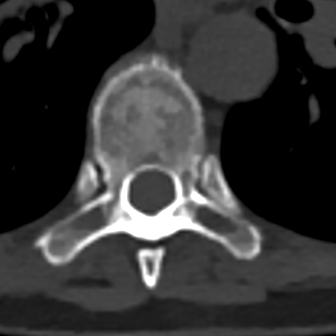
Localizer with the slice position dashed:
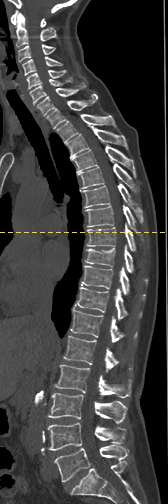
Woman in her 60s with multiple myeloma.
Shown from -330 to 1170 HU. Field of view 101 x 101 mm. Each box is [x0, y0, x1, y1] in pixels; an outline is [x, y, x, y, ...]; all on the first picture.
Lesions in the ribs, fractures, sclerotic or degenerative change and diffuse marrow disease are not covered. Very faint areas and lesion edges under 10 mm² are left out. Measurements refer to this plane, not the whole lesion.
First image: axial CT slice, enlarged on the vertebra, 40 keV virtual monoenergetic image; unenhanced low-dose dual-energy scan.
Levels in the slice: T7 and T8.
The vertebra's cross-section is at [40, 61, 259, 264].
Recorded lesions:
| Finding | Size | Location |
|---|---|---|
| focal lytic lesion | 14 x 4 mm | outline [155, 80, 178, 88, 189, 99, 190, 107, 186, 108, 179, 99, 167, 95, 160, 86, 151, 85] |